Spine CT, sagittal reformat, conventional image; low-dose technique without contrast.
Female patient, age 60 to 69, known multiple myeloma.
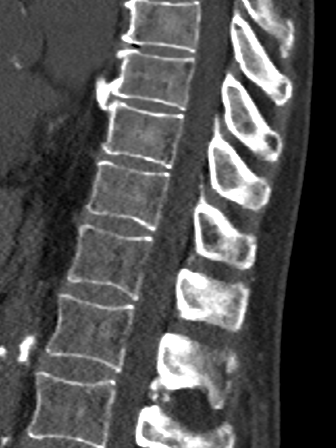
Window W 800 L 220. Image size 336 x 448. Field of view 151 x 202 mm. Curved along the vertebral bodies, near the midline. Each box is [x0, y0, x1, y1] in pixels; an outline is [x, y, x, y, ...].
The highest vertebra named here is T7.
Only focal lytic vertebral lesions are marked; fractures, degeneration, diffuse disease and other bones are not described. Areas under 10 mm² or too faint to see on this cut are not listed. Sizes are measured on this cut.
The image shows T7 to L2.
Recorded lesions:
6 mm focal lytic lesion, at [147, 9, 155, 21]. Focal lytic lesion, 7 mm, at [164, 143, 171, 158].
In all, two focal lytic lesions on this image.